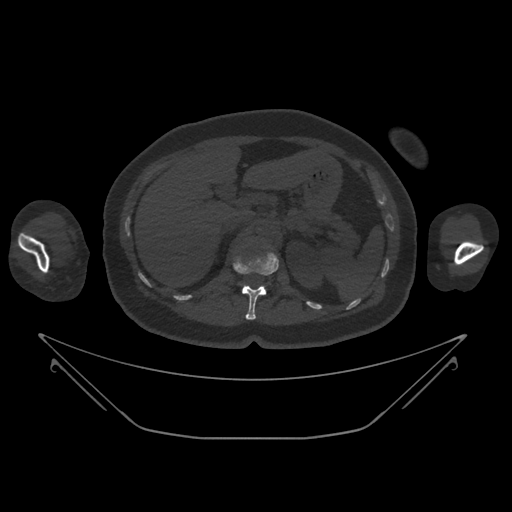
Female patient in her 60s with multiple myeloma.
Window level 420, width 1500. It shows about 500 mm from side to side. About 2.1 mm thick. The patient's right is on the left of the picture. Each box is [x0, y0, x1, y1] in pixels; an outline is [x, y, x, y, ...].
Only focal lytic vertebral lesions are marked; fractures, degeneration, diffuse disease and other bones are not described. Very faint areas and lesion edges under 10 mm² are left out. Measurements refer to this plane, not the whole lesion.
CT, axial slice, full field of view, conventional reconstruction; unenhanced low-dose dual-energy scan.
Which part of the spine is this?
Region: lumbar spine.
The slice passes through L1.
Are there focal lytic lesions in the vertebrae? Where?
No lytic lesion is recorded on this cut.